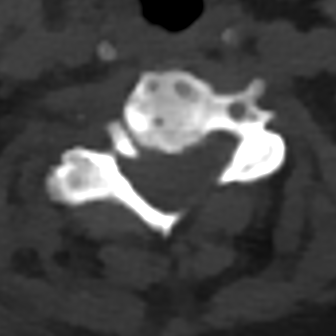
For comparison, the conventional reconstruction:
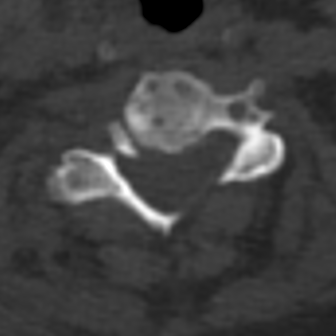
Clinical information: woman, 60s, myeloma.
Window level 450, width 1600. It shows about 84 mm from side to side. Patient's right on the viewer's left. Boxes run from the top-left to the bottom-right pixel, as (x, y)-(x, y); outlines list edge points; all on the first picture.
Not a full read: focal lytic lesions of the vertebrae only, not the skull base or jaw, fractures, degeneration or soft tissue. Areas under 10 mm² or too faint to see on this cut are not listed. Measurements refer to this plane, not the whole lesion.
First image: axial CT of the spine, zoomed in, virtual monoenergetic reconstruction at 40 keV; low-dose technique without contrast.
The slice lies in the cervical spine.
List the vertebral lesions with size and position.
- 0.7 x 0.4 cm lytic lesion, at (175, 80)-(197, 102).